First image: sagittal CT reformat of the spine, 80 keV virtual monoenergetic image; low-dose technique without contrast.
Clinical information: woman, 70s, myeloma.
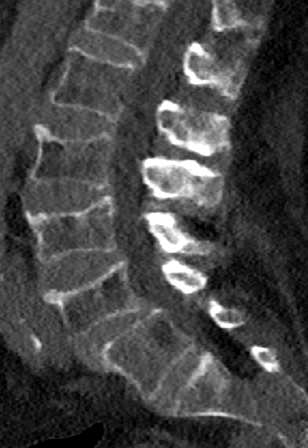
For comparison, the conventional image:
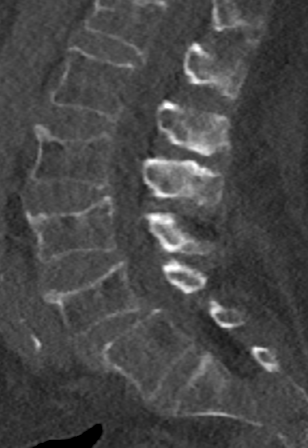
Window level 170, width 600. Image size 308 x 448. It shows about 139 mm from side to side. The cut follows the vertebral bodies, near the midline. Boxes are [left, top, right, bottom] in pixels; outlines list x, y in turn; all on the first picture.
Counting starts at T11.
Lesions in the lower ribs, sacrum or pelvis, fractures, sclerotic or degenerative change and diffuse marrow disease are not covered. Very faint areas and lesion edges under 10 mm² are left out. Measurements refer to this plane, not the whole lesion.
Levels shown: T11 to L5.
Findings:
| Label | Size on this cut | Position |
|---|---|---|
| focal osteolytic lesion | 10 mm | [42, 142, 62, 151] |
| focal osteolytic lesion | 12 mm | [102, 273, 122, 297] |
| focal osteolytic lesion | 11 mm | [151, 321, 171, 343] |